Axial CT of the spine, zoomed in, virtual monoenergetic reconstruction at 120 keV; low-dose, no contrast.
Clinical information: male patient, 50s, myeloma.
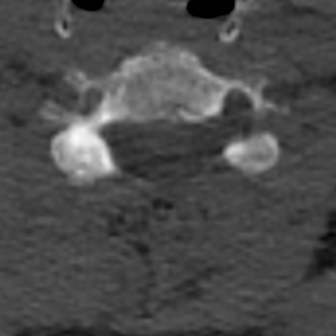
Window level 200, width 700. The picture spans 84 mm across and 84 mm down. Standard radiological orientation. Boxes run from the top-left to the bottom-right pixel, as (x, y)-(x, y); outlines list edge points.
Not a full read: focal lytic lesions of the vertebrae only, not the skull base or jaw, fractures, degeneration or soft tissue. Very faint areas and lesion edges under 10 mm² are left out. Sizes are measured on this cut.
Region: cervical spine.
Levels in the slice: C5 and C6.
C5 lies at (39, 47)-(284, 177).
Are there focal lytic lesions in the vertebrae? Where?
No lytic lesion is recorded on this cut.